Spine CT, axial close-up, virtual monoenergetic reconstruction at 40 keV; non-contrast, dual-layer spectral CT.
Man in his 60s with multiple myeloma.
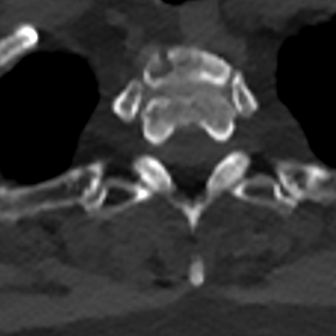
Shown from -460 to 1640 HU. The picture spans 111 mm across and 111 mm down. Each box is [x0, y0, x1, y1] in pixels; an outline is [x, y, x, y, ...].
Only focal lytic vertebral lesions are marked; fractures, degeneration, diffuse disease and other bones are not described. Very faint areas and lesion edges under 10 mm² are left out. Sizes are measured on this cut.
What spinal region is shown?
Thoracic spine.
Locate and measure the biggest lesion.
- 8 mm focal osteolytic lesion, at [148, 58, 173, 79].